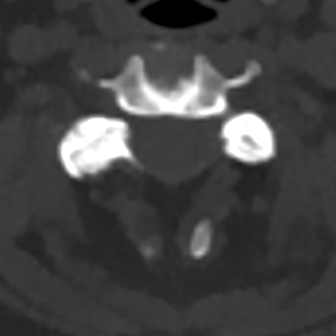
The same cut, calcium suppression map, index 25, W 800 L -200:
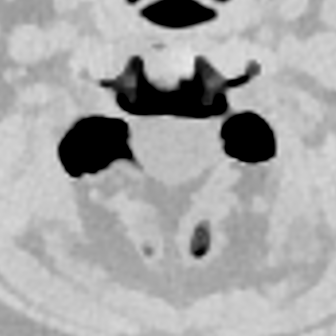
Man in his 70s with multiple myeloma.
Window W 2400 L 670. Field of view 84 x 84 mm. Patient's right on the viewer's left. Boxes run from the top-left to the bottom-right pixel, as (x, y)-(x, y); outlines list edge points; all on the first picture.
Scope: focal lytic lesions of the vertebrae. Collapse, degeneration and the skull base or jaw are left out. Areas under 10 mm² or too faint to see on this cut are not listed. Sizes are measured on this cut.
Top picture: spine CT, axial close-up, virtual monoenergetic reconstruction at 40 keV; unenhanced low-dose dual-energy scan.
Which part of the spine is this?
Cervical spine.
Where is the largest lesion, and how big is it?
No focal lytic lesion is marked on this image.